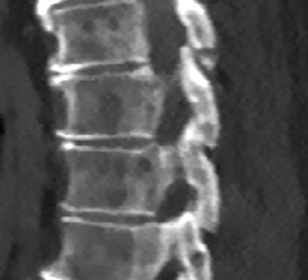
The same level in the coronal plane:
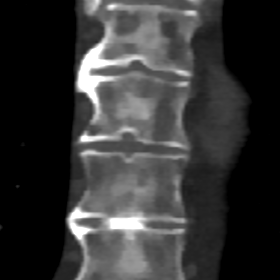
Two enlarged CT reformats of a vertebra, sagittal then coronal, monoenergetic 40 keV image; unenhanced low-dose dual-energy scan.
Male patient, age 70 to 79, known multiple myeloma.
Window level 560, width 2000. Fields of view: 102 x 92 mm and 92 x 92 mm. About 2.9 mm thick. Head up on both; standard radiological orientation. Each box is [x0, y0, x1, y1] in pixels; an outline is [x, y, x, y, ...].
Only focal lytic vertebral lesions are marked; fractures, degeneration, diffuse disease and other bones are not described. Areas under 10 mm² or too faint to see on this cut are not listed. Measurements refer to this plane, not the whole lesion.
Region: thoracic spine.
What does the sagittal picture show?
9 by 4 mm lytic lesion, in 2 parts (size of the first), [80, 41, 103, 56] and [83, 19, 94, 31]. Lytic lesion, 14 by 8 mm, at [98, 90, 123, 132]. Lytic lesion, 16 by 7 mm, at [106, 159, 126, 207]. 6 by 5 mm lytic lesion, at [136, 158, 150, 174]. 8 by 5 mm lytic lesion, at [107, 243, 129, 259].
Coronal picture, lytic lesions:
9 by 7 mm lytic lesion, in 2 parts (size of the first), [117, 11, 137, 34] and [122, 42, 135, 51]. 14 by 7 mm lytic lesion, at [161, 21, 186, 62]. Lytic lesion, 11 by 5 mm, at [99, 87, 113, 118]. Lytic lesion, 16 by 7 mm, at [155, 92, 175, 139]. 9 by 6 mm lytic lesion, at [85, 162, 102, 189]. Lytic lesion, 8 by 6 mm, at [155, 192, 172, 213].
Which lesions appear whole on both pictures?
The lesion at [98, 90, 123, 132] (sagittal) is the one at [155, 92, 175, 139] (coronal): 8 mm front to back, 7 mm side to side, 16 mm tall.
Sagittal [106, 159, 126, 207] matches coronal [155, 192, 172, 213]; AP 7 mm, transverse 6 mm, craniocaudal 16 mm.
The lesion at [136, 158, 150, 174] (sagittal) is the one at [85, 162, 102, 189] (coronal): 5 mm front to back, 6 mm side to side, 9 mm tall.